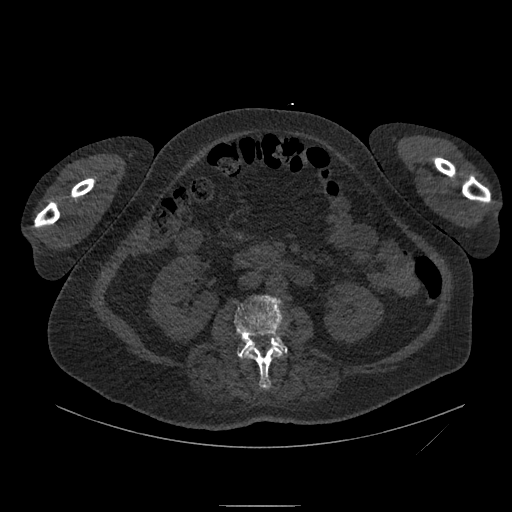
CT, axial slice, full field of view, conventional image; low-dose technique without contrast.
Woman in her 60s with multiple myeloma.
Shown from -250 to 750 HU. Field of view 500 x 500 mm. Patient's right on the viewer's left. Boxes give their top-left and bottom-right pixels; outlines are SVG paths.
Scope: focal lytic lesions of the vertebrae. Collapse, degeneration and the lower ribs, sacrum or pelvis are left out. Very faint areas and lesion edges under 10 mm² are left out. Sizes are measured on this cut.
The slice lies in the lumbar spine.
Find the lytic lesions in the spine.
21 mm focal osteolytic lesion, at x1=239 y1=300 x2=249 y2=320. 6 mm focal osteolytic lesion, seen as 2 separate areas, of which the first was measured, x1=252 y1=301 x2=256 y2=305 and x1=258 y1=303 x2=261 y2=307.
Summary: two focal osteolytic lesions. The largest measures 21 mm.